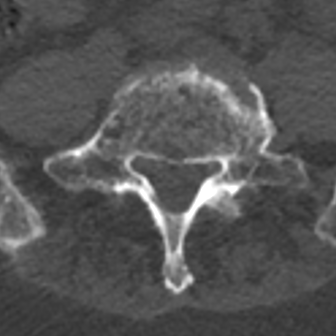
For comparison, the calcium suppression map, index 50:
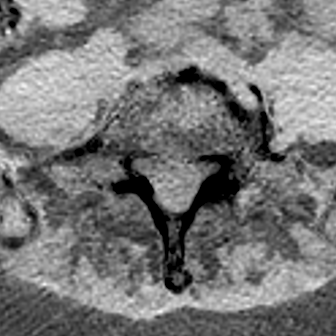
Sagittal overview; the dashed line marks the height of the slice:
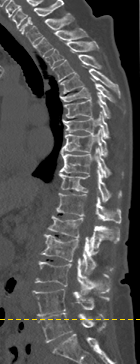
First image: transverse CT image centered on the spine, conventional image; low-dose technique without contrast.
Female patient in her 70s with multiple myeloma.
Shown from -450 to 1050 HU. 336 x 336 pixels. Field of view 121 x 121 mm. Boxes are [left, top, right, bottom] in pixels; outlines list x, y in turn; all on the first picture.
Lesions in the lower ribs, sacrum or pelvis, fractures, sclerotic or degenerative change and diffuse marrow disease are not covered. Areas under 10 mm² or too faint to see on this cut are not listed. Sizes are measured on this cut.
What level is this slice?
The slice cuts parts of L4 and L5.
L5 lies at [44, 66, 305, 292].
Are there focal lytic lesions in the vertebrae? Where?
- 8 x 5 mm osteolytic lesion, at [103, 123, 124, 138].
- 7 x 4 mm osteolytic lesion, at [147, 112, 164, 124].
- 9 x 5 mm osteolytic lesion, at [160, 142, 183, 157].
- 6 x 4 mm osteolytic lesion, at [179, 86, 191, 99].
- 5 x 2 mm osteolytic lesion, at [258, 168, 270, 175].